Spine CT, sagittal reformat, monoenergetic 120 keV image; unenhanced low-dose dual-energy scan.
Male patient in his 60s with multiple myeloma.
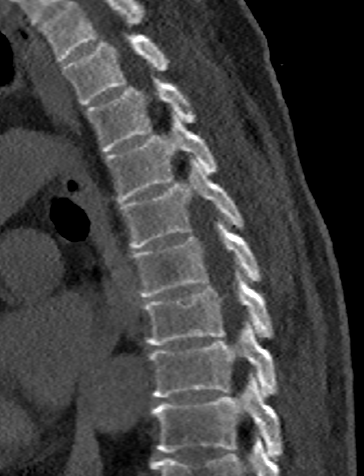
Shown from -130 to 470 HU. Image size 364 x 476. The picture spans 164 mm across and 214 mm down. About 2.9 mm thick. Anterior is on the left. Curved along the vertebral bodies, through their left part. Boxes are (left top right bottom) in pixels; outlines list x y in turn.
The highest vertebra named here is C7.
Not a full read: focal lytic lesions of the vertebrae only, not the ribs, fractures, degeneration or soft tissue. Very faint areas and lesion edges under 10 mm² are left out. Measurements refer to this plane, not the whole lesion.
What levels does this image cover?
Vertebrae in view: C7 to T10.
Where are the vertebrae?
C7: (12 0 60 22); T1: (40 0 143 60); T2: (64 35 167 103); T3: (86 82 193 150); T4: (106 117 216 201); T5: (121 162 243 247); T6: (135 224 258 296); T7: (144 272 271 344); T8: (151 323 276 397); T9: (152 377 282 455); T10: (151 439 278 475)
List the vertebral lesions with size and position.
- 1.3 x 1.0 cm focal osteolytic lesion, at (154 258 178 284).
- Partly shown focal osteolytic lesion, at (191 466 213 475).